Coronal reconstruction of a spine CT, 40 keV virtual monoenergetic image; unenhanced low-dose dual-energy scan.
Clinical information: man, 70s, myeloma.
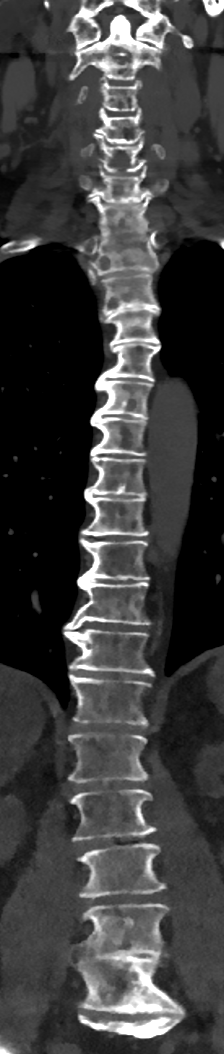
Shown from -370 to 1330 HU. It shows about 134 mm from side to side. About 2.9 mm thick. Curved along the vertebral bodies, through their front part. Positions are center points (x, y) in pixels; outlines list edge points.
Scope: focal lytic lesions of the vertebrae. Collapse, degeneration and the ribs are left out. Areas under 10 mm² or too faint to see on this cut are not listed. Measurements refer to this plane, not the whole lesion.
Levels shown: C1 to L5.
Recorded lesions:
- 6 by 4 mm focal lytic lesion, at center (98, 56).
- 17 by 10 mm focal lytic lesion, at center (120, 54).
- 5 by 3 mm focal lytic lesion, at center (144, 55).
- 6 by 3 mm focal lytic lesion, in 2 parts (size of the first), center (129, 102) and center (121, 104).
- 9 by 8 mm focal lytic lesion, at center (128, 131).
- 14 by 12 mm focal lytic lesion, at center (120, 160).
- 8 by 6 mm focal lytic lesion, at center (117, 189).
- 7 by 6 mm focal lytic lesion, in 2 parts (size of the first), center (122, 223) and center (128, 214).
- 8 by 6 mm focal lytic lesion, at center (104, 262).
- 17 by 6 mm focal lytic lesion, at center (132, 246).
- 5 by 3 mm focal lytic lesion, at center (124, 261).
- 8 by 6 mm focal lytic lesion, in 2 parts (size of the first), center (112, 302) and center (126, 297).
- 8 by 3 mm focal lytic lesion, at center (137, 332).
- 16 by 8 mm focal lytic lesion, at center (136, 358).
- 8 by 5 mm focal lytic lesion, at center (131, 404).
- 15 by 8 mm focal lytic lesion, at center (126, 436).
- 8 by 6 mm focal lytic lesion, at center (112, 484).
- 7 by 5 mm focal lytic lesion, at center (133, 469).
- 17 by 11 mm focal lytic lesion, at center (112, 510).
- 20 by 16 mm focal lytic lesion, at center (118, 561).
- 15 by 8 mm focal lytic lesion, at center (132, 645).
- 5 by 4 mm focal lytic lesion, at center (91, 741).
- 7 by 6 mm focal lytic lesion, at center (88, 811).
- 9 by 7 mm focal lytic lesion, at center (127, 815).
- 9 by 4 mm focal lytic lesion, in 2 parts (size of the first), center (120, 912) and center (105, 911).
- 9 by 6 mm focal lytic lesion, at center (125, 944).
- 24 by 14 mm focal lytic lesion, outline (102, 964) (107, 965) (110, 970) (127, 971) (125, 974) (127, 981) (126, 988) (117, 1000) (115, 1000) (112, 995) (112, 993) (115, 990) (115, 986) (107, 982) (107, 977) (104, 973).